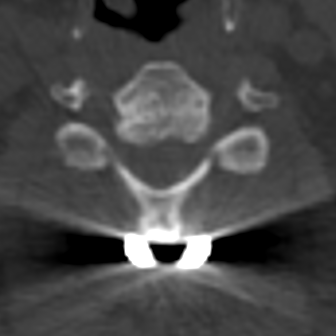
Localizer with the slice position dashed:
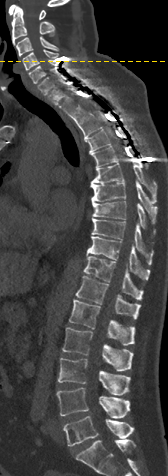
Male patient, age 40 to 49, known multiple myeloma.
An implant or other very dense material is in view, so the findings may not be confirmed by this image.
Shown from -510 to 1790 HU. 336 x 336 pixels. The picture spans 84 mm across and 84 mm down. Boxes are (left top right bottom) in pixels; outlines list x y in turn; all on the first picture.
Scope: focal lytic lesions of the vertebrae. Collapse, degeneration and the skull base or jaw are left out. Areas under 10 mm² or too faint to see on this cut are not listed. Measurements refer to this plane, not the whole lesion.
First image: spine CT, axial close-up, conventional reconstruction; low-dose, no contrast.
Levels in the slice: C4 and C5.
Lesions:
No focal lytic lesion is marked on this image.